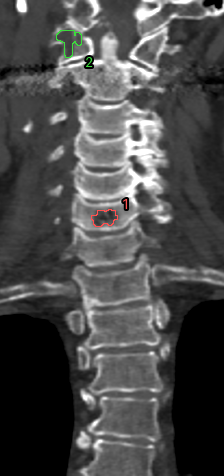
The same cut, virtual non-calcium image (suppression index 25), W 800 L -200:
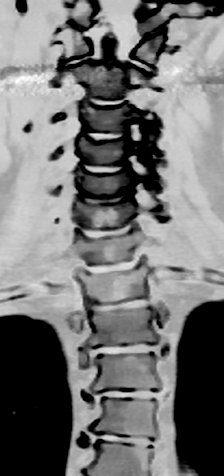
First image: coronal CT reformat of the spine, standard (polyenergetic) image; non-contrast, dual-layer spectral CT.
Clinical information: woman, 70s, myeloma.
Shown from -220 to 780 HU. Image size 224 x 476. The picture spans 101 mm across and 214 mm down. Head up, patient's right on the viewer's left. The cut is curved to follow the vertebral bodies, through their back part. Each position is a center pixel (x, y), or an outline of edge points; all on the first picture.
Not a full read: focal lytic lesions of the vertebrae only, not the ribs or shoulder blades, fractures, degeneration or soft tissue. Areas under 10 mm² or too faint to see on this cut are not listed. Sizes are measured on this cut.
Levels shown: C1 to T5.
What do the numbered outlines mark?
1. 11 x 7 mm focal osteolytic lesion, at center (104, 217); attenuation near 20 HU.
2. 12 x 10 mm focal osteolytic lesion, outline (61, 31) (73, 31) (74, 36) (76, 33) (80, 35) (79, 44) (75, 40) (71, 43) (71, 54) (69, 56) (66, 56) (65, 54) (65, 42) (57, 38) (57, 35); attenuation near 50 HU.